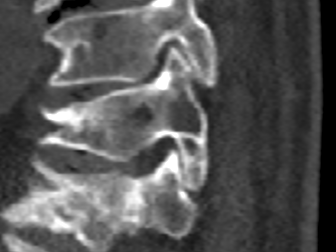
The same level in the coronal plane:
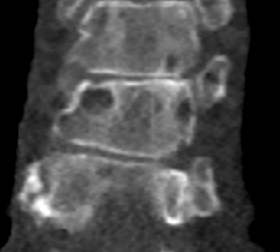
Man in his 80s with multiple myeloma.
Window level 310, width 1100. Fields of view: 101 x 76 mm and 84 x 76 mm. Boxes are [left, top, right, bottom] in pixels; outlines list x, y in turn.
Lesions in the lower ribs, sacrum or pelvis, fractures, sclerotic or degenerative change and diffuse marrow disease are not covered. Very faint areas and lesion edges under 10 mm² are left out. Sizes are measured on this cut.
Sagittal and coronal CT close-ups of one vertebra, conventional reconstruction; low-dose technique without contrast.
The pictures show the thoracic and lumbar spine.
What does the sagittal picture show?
Lytic lesion, 6 mm, at [93, 19, 105, 39]. Lytic lesion, 6 mm, at [131, 106, 151, 123].
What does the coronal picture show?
9 mm lytic lesion, at [83, 89, 111, 107]. 5 mm lytic lesion, at [177, 101, 192, 118].
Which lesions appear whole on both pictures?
The lesion at [131, 106, 151, 123] (sagittal) is the one at [177, 101, 192, 118] (coronal): 6 mm front to back, 5 mm side to side, 5 mm tall.